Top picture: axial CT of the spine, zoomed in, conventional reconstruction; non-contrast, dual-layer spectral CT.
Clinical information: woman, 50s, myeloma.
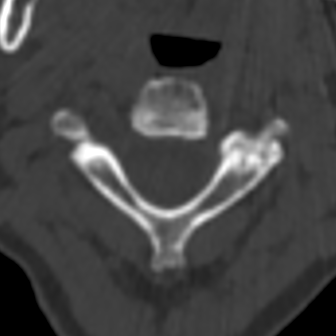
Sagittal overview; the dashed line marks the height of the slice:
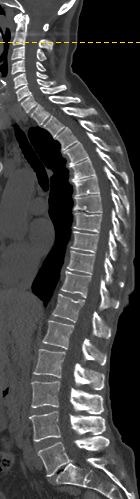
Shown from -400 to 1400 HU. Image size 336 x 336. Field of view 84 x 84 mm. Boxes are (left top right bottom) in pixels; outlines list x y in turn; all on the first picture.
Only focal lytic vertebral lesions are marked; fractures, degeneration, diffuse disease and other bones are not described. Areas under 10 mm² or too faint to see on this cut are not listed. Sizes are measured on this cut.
The slice passes through C2.
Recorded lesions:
No focal lytic lesion is marked on this image.